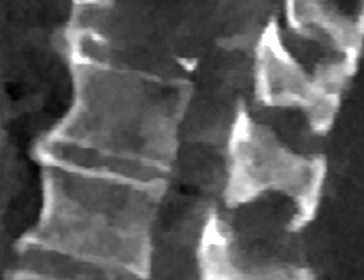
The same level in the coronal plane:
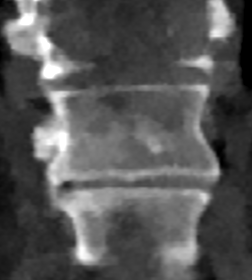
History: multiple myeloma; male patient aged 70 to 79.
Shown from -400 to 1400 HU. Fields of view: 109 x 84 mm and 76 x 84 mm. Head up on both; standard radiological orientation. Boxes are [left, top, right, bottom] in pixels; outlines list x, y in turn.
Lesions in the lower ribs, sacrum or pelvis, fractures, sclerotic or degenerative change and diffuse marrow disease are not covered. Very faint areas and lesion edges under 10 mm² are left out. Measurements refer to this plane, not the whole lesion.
Spine CT, one level in sagittal and coronal reformats, 40 keV virtual monoenergetic image; non-contrast, dual-layer spectral CT.
The pictures show the thoracic and lumbar spine.
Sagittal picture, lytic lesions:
- Lytic lesion, partly visible, outline [115, 0, 208, 0, 201, 53, 197, 57, 181, 57, 158, 51, 143, 35, 130, 32, 126, 25, 115, 20, 121, 14, 121, 5].
- Lytic lesion, 10 x 8 mm, outline [133, 118, 140, 119, 137, 134, 144, 139, 138, 151, 128, 144, 125, 137, 112, 132, 114, 127, 126, 126].
- Lytic lesion, 12 x 6 mm, outline [143, 80, 171, 84, 179, 91, 179, 95, 156, 103, 148, 98, 156, 89, 143, 87].
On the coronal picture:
Lytic lesion, partly visible, outline [50, 0, 205, 0, 205, 11, 192, 12, 185, 22, 173, 21, 166, 27, 166, 35, 157, 38, 166, 43, 159, 58, 143, 58, 147, 48, 135, 38, 135, 57, 94, 62, 87, 56, 71, 58, 47, 35, 69, 17, 64, 12, 54, 15].
Lytic lesion, 10 x 6 mm, at [99, 92, 130, 112].
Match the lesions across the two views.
Sagittal [141, 80, 179, 103] matches coronal [99, 92, 130, 112]; AP 12 mm, transverse 9 mm, craniocaudal 7 mm.